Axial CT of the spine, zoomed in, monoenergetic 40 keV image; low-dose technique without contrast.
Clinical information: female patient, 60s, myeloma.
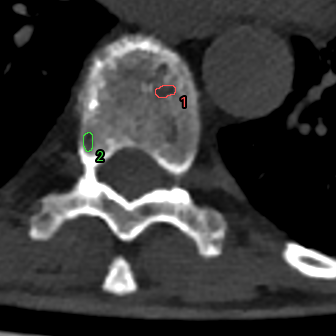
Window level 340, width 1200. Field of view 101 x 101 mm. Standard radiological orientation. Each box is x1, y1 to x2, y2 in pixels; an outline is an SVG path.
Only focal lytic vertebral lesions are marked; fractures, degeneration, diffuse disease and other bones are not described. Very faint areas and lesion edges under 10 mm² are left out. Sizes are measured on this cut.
The slice lies in the thoracic spine.
Vertebra: x1=31 y1=39 x2=226 y2=254.
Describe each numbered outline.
1. Osteolytic lesion, 6 x 3 mm, at x1=156 y1=86 x2=174 y2=96.
2. Osteolytic lesion, 5 x 2 mm, at x1=84 y1=133 x2=91 y2=150.